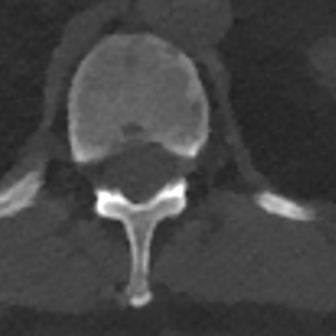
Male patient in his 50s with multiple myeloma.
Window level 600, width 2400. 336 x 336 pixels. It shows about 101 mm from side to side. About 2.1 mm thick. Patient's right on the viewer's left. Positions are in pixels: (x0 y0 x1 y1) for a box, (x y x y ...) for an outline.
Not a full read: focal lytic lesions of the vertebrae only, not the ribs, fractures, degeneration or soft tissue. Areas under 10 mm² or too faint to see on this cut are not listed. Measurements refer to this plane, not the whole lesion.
Axial CT slice, enlarged on the vertebra, monoenergetic 40 keV image; unenhanced low-dose dual-energy scan.
The slice lies in the thoracic spine.
The vertebra's cross-section is at (68 35 207 304).
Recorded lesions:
Osteolytic lesion, 6 x 4 mm, at (122 123 142 135).
Summary: one osteolytic lesion.